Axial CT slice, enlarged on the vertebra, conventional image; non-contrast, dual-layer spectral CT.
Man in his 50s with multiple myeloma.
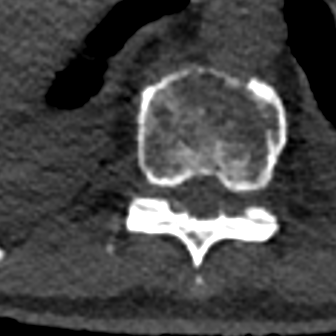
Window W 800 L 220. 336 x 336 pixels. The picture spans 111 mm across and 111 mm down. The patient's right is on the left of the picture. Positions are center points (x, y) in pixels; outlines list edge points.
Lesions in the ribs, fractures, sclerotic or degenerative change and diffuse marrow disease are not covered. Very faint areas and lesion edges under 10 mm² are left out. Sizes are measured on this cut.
Thoracic spine.
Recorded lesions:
| Label | Size on this cut | Position |
|---|---|---|
| focal osteolytic lesion | 41 x 25 mm | in 3 parts (size of the first), outline (205, 74) (221, 78) (229, 89) (240, 89) (263, 117) (268, 115) (267, 106) (276, 114) (276, 129) (264, 131) (267, 153) (254, 177) (248, 173) (248, 153) (231, 156) (234, 143) (211, 134) (193, 146) (182, 139) (188, 127) (201, 122) (204, 110) (184, 104) (174, 94) (173, 84) (184, 77) (197, 80), outline (151, 135) (159, 137) (160, 152) (169, 162) (159, 171) (147, 162) (147, 139) and outline (157, 106) (165, 106) (172, 113) (168, 128) (162, 128) (159, 125) (158, 118) (153, 113) |